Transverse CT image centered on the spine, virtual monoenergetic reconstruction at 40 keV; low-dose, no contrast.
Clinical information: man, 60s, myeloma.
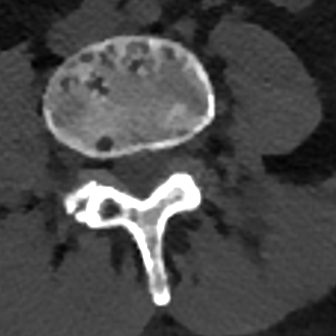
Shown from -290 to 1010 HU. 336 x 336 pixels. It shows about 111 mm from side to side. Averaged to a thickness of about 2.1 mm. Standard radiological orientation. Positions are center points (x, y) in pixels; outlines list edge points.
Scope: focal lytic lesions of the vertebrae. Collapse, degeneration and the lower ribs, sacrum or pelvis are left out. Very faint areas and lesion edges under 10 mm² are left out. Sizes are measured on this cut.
The slice lies in the lumbar spine.
The slice cuts parts of L4 and L5.
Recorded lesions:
Focal lytic lesion, 4 x 3 mm, at center (85, 58). 6 x 4 mm focal lytic lesion, at center (104, 143). Focal lytic lesion, 5 x 3 mm, at center (135, 65).
In all, three focal lytic lesions on this image.